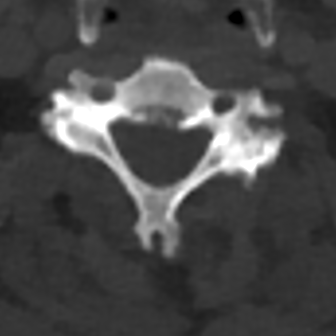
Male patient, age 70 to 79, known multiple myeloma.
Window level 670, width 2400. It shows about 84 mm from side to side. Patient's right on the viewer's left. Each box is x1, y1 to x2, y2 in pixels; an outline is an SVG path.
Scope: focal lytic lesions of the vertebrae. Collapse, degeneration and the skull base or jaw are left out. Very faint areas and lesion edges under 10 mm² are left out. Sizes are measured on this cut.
Transverse CT image centered on the spine, 40 keV virtual monoenergetic image; unenhanced low-dose dual-energy scan.
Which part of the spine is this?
Cervical spine.
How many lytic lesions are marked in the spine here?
No lytic lesion is recorded on this cut.